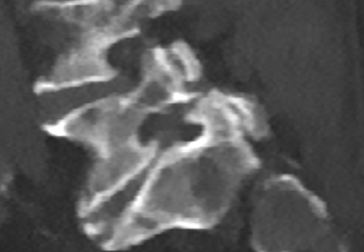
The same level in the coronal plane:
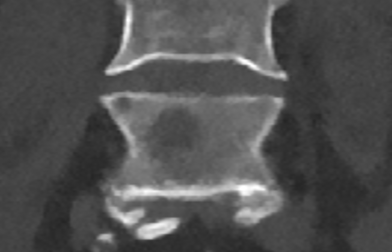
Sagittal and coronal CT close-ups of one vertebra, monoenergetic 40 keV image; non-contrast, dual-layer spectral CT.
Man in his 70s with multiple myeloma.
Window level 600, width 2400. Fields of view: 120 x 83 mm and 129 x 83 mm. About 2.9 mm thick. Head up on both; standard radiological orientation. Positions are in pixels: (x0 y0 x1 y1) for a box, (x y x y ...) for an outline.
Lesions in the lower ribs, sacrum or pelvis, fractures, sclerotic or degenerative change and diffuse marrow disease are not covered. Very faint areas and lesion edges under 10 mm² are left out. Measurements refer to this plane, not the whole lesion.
Lumbar spine.
The pictures are centered on L5. Also in view: L4.
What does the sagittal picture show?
| Finding | Size | Location |
|---|---|---|
| osteolytic lesion | 5 x 4 mm | (82 108 95 122) |
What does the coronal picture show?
| Finding | Size | Location |
|---|---|---|
| osteolytic lesion | 5 x 4 mm | (115 98 129 111) |
| osteolytic lesion | 20 x 15 mm | (139 110 196 162) |
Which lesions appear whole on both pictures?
Sagittal (82 108 95 122) matches coronal (115 98 129 111); AP 4 mm, transverse 5 mm, craniocaudal 5 mm.